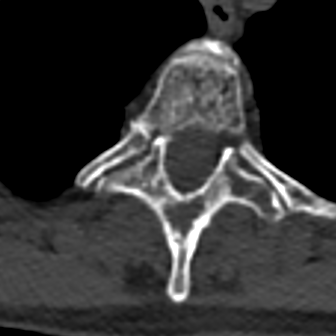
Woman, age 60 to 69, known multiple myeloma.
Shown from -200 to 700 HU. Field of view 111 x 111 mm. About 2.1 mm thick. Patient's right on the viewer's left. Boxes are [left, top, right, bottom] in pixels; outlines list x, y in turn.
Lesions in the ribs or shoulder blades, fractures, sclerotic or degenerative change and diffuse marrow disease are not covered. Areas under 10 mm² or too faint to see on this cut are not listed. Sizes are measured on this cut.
Axial CT of the spine, zoomed in, conventional image; non-contrast, dual-layer spectral CT.
Region: thoracic spine.
Recorded lesions:
Focal lytic lesion, 9 x 4 mm, at [151, 91, 168, 114]. 8 x 6 mm focal lytic lesion, in 2 parts (size of the first), [193, 100, 215, 117] and [190, 75, 203, 87]. 5 x 3 mm focal lytic lesion, at [219, 80, 229, 93]. 12 x 9 mm focal lytic lesion, outline [194, 198, 200, 202, 200, 211, 189, 220, 188, 229, 182, 232, 176, 224, 170, 221, 166, 211, 174, 209, 179, 204, 187, 204]; attenuation near 20 HU.
Total: four focal lytic lesions. The largest measures 12 x 9 mm.